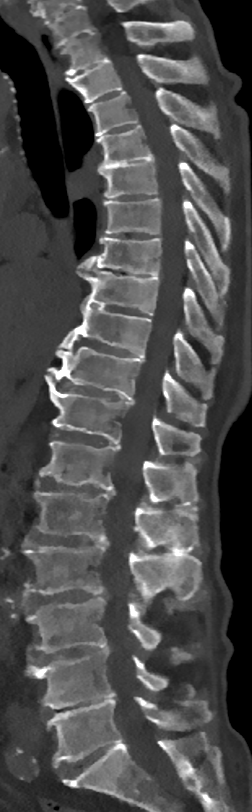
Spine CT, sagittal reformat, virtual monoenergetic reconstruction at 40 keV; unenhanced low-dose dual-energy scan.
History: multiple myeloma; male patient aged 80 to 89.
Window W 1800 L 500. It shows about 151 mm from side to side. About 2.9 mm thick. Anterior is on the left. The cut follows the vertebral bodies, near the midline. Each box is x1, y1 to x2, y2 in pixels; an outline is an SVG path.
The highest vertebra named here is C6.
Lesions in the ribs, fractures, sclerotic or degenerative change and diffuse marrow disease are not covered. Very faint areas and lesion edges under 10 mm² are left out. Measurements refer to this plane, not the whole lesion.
The image shows C6 to L5.
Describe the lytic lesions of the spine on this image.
Focal osteolytic lesion, 5 x 3 mm, at x1=81 y1=78 x2=88 y2=83.
Total: one focal osteolytic lesion.